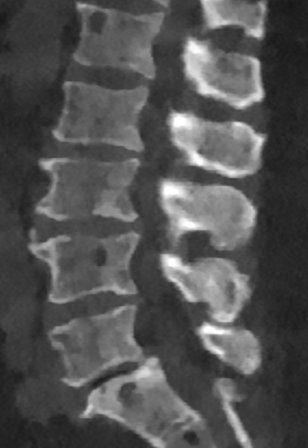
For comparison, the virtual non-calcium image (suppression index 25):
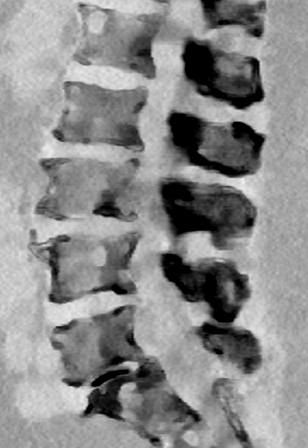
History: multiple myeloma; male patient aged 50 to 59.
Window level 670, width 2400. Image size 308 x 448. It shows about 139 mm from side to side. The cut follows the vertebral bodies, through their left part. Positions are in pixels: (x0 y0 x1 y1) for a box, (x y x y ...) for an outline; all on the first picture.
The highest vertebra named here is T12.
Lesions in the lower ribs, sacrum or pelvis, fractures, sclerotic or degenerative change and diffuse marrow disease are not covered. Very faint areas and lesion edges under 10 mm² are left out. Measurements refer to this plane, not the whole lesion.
First image: sagittal reconstruction of a spine CT, virtual monoenergetic reconstruction at 40 keV; unenhanced low-dose dual-energy scan.
The image shows T12 to L5.
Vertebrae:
T12: (156 0 265 38); L1: (73 3 263 107); L2: (53 81 263 177); L3: (36 158 256 249); L4: (30 232 248 322); L5: (49 305 259 386)
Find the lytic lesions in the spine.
[{"label": "lytic lesion", "size": "10 by 8 mm", "location": "(88 12 105 33)"},
{"label": "lytic lesion", "size": "8 by 6 mm", "location": "(60 258 76 270)"},
{"label": "lytic lesion", "size": "9 by 7 mm", "location": "(90 246 106 266)"},
{"label": "lytic lesion", "size": "12 by 5 mm", "location": "(56 334 79 351)"}]